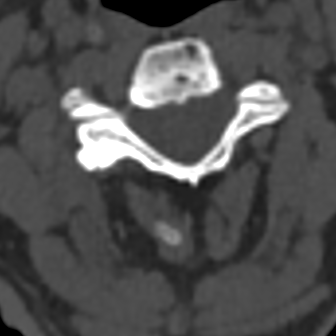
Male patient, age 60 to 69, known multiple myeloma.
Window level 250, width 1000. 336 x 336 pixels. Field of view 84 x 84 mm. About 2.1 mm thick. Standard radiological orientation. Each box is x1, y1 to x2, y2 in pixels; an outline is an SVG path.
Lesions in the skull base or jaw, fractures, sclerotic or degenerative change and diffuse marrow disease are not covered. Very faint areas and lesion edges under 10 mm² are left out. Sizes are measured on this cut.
Axial CT slice, enlarged on the vertebra, standard (polyenergetic) image; low-dose technique without contrast.
The slice lies in the cervical spine.
Vertebra: x1=65 y1=38 x2=286 y2=185.
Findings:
No lytic lesion was outlined on this cut.